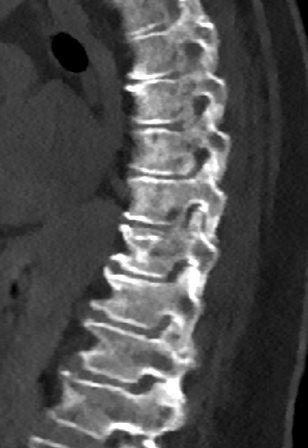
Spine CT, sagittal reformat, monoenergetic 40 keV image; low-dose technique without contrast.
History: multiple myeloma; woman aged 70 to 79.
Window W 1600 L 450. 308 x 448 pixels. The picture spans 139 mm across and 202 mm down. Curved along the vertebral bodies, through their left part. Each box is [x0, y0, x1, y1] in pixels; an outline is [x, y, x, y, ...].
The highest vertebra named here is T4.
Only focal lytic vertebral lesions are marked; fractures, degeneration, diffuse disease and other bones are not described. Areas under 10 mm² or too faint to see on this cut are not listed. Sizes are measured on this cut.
Levels shown: T4 to L1.
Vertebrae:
T4: [114, 0, 205, 34]
T5: [129, 3, 216, 78]
T6: [126, 59, 225, 122]
T7: [131, 110, 229, 175]
T8: [125, 156, 225, 236]
T9: [112, 212, 216, 293]
T10: [93, 270, 201, 351]
T11: [80, 320, 195, 402]
T12: [50, 371, 186, 447]
L1: [30, 437, 133, 447]
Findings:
Osteolytic lesion, 9 by 4 mm, at [166, 207, 182, 219]. Osteolytic lesion, 6 by 4 mm, at [181, 298, 190, 310]. Osteolytic lesion, 10 by 6 mm, at [153, 355, 171, 370].
Total: three osteolytic lesions.